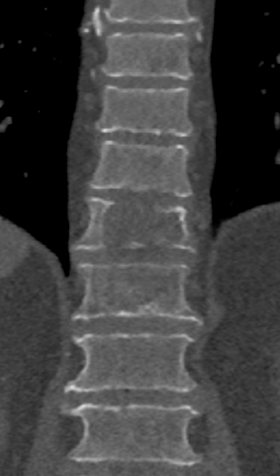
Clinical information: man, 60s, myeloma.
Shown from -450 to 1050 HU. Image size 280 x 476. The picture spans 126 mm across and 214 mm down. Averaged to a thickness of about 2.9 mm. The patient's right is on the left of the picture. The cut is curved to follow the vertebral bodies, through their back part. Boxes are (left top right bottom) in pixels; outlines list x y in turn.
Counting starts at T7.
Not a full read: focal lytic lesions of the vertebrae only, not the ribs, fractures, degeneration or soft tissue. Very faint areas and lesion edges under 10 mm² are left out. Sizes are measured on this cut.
Coronal reconstruction of a spine CT, standard (polyenergetic) image; non-contrast, dual-layer spectral CT.
Levels shown: T7 to L2.
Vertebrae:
T7: (106 0 194 24); T8: (101 32 192 79); T9: (95 86 192 135); T10: (90 141 192 195); T11: (73 197 194 250); T12: (73 264 200 321); L1: (65 333 196 391); L2: (62 403 200 465)
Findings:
| Label | Size on this cut | Position |
|---|---|---|
| focal lytic lesion | 10 mm | in 2 parts (size of the first), (164 49 179 70) and (150 58 163 71) |
| focal lytic lesion | 6 mm | (145 157 158 167) |
| focal lytic lesion | 36 mm | outline (130 202 160 213 176 213 176 221 181 228 180 240 156 235 153 243 129 240 126 245 106 245 104 214 112 205) |
| focal lytic lesion | 12 mm | (161 270 178 292) |
| focal lytic lesion | 16 mm | outline (167 414 182 415 177 418 181 441 175 447 169 446 170 444 175 443 169 438 155 434 156 431 153 430 153 427 150 425 153 426 156 423 164 421) |